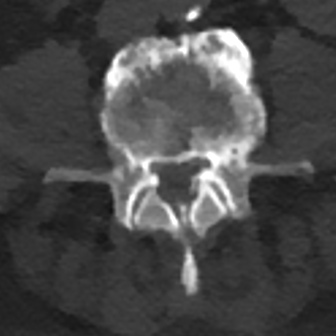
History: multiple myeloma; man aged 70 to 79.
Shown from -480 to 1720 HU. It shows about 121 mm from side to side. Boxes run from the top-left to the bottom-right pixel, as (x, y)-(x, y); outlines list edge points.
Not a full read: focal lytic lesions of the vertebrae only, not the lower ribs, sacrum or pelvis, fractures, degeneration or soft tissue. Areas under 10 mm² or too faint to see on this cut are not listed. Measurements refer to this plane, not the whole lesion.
Axial CT of the spine, zoomed in, 40 keV virtual monoenergetic image; non-contrast, dual-layer spectral CT.
Lumbar spine.
Levels in the slice: L3 and L4.
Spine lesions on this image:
Lytic lesion, 0.6 x 0.4 cm, at (166, 65)-(177, 80).
Total: one lytic lesion.